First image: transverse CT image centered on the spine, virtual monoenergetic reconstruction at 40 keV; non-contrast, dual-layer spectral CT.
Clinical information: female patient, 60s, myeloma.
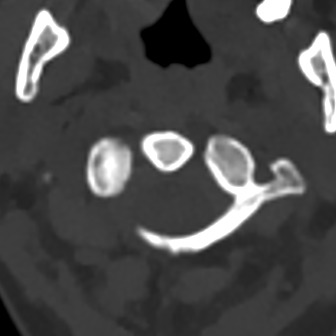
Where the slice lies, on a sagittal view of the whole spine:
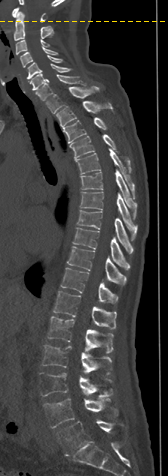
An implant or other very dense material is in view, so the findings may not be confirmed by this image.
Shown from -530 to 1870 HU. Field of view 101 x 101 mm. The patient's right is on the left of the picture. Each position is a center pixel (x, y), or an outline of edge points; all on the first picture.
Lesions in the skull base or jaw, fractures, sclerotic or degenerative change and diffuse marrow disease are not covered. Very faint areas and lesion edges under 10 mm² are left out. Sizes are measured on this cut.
Levels in the slice: C1 and C2.
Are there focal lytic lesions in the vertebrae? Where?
No lytic lesion is recorded on this cut.